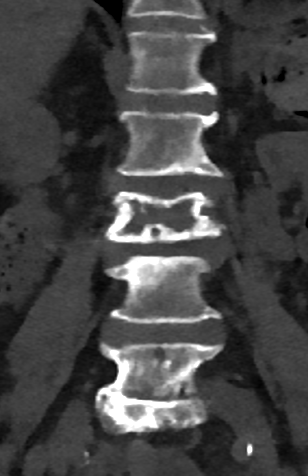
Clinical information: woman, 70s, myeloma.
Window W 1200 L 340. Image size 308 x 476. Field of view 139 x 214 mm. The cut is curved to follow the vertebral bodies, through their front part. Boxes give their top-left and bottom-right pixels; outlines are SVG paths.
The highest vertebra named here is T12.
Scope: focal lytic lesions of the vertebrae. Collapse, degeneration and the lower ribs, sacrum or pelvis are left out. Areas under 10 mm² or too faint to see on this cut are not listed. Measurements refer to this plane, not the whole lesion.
Coronal CT reformat of the spine, monoenergetic 40 keV image; unenhanced low-dose dual-energy scan.
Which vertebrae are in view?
Levels shown: T12 to L5.
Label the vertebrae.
T12: x1=128 y1=0 x2=205 y2=18
L1: x1=126 y1=32 x2=214 y2=93
L2: x1=118 y1=112 x2=222 y2=176
L3: x1=106 y1=192 x2=220 y2=242
L4: x1=107 y1=257 x2=219 y2=322
L5: x1=98 y1=344 x2=220 y2=405
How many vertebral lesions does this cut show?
Two osteolytic lesions.
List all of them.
Partly shown osteolytic lesion, at x1=163 y1=0 x2=177 y2=9.
35 x 16 mm osteolytic lesion, in 3 parts (size of the first), outline M131 200L138 202V207L144 214L147 212L146 204H150L152 207L170 208L174 204H181L188 200L194 224L177 231L174 227L162 222L146 223L139 231L120 234L134 215Z, x1=151 y1=192 x2=166 y2=199 and x1=169 y1=192 x2=181 y2=198.